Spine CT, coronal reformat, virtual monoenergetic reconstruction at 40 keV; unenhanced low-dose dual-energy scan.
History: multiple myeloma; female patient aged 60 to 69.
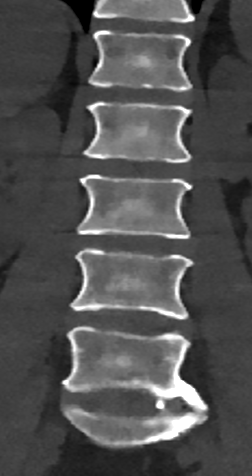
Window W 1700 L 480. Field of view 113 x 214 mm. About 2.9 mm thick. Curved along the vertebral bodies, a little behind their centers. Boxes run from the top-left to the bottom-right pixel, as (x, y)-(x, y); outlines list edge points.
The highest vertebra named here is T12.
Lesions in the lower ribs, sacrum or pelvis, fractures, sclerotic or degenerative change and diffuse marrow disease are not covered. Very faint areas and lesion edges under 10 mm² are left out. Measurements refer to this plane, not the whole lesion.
Levels shown: T12 to L5.
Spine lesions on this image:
[{"label": "focal osteolytic lesion", "size": "8 x 4 mm", "location": "(167, 41)-(176, 58)"}]